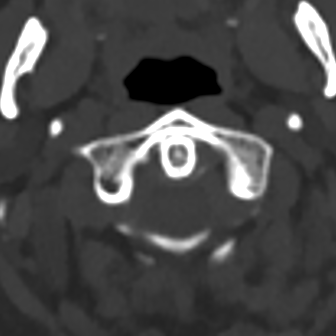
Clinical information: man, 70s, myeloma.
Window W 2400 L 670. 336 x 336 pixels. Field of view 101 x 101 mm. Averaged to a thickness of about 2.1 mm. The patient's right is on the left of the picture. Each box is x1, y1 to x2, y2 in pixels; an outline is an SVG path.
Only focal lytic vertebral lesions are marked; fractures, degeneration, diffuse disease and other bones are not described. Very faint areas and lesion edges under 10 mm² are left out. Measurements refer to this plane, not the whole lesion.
Axial CT of the spine, zoomed in, virtual monoenergetic reconstruction at 40 keV; low-dose, no contrast.
Levels in the slice: C1 and C2.
Spine lesions on this image:
No focal lytic lesion is marked on this image.